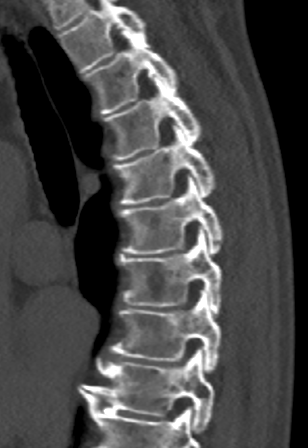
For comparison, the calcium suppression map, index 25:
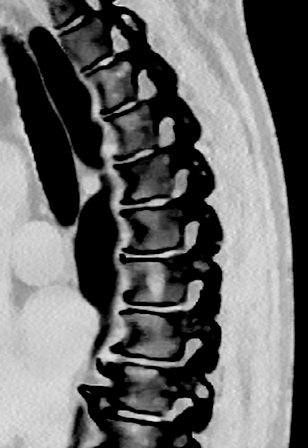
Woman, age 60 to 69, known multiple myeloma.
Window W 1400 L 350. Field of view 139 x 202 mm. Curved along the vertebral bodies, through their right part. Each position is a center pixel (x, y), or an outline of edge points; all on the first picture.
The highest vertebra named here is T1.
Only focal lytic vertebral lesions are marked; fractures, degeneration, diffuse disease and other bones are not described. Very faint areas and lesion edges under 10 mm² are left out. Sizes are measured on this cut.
Top picture: sagittal CT reformat of the spine, conventional reconstruction; low-dose, no contrast.
Vertebrae in view: T1 to T10.
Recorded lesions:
[{"label": "lytic lesion", "size": "5 x 4 mm", "location": "center (154, 220)"},
{"label": "lytic lesion", "size": "17 x 7 mm", "location": "center (155, 280)"}]